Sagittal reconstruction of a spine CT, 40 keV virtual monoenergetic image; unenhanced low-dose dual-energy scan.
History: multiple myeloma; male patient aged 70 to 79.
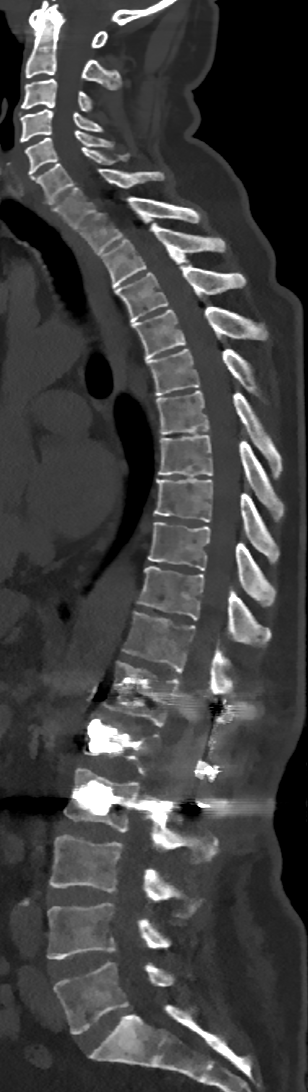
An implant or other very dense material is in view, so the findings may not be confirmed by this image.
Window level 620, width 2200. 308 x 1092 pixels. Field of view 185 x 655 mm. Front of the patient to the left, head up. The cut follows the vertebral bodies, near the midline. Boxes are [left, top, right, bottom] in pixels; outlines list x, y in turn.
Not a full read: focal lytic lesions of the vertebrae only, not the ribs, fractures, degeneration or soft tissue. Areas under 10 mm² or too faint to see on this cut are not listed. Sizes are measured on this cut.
Levels shown: C1 to L5.
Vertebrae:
C1: [29, 1, 106, 47]; C2: [25, 4, 121, 89]; C3: [21, 78, 92, 111]; C4: [20, 110, 101, 140]; C5: [25, 131, 113, 177]; C6: [34, 148, 129, 205]; C7: [53, 169, 162, 229]; T1: [80, 197, 199, 254]; T2: [101, 223, 225, 287]; T3: [116, 266, 245, 321]; T4: [132, 307, 266, 358]; T5: [147, 349, 256, 394]; T6: [156, 390, 281, 477]; T7: [158, 435, 282, 520]; T8: [155, 480, 279, 561]; T9: [148, 523, 275, 605]; T10: [138, 566, 271, 646]; T11: [122, 613, 232, 692]; T12: [104, 663, 178, 725]; L1: [85, 719, 162, 774]; L2: [64, 769, 217, 859]; L3: [49, 836, 194, 911]; L4: [47, 902, 169, 958]; L5: [54, 963, 173, 1033]
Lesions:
| Finding | Size | Location |
|---|---|---|
| focal lytic lesion | 5 x 3 mm | [194, 466, 200, 470] |
| focal lytic lesion | 4 x 4 mm | [157, 594, 163, 600] |